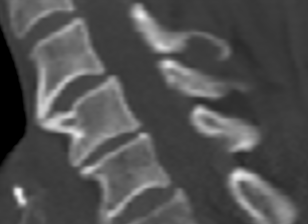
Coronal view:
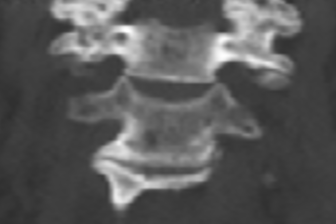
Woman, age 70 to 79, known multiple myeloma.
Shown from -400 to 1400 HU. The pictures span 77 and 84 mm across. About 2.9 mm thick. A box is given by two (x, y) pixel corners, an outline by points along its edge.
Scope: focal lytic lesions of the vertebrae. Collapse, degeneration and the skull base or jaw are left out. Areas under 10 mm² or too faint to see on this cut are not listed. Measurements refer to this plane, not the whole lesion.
Spine CT, one level in sagittal and coronal reformats, conventional image; unenhanced low-dose dual-energy scan.
Region: cervical spine.
The pictures are centered on C5. Neighbors in view: C3, C4, C6 and C7.
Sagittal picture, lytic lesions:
No focal lytic lesion is marked on this image.
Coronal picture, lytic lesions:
No lytic lesion was outlined on this cut.